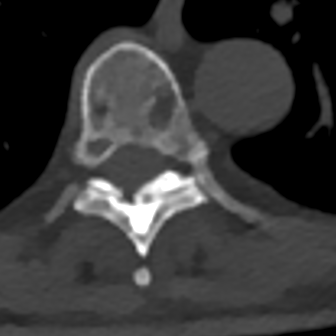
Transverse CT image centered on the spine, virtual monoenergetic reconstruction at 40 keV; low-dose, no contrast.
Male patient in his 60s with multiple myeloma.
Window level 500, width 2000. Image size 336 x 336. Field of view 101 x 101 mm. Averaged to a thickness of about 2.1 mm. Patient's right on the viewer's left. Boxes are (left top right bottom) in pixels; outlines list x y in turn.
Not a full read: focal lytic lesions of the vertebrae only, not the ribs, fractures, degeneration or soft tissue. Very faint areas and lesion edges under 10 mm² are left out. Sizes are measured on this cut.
Region: thoracic spine.
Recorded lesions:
[{"label": "focal osteolytic lesion", "size": "7 by 5 mm", "location": "(87 138 109 154)"},
{"label": "focal osteolytic lesion", "size": "5 by 4 mm", "location": "(94 103 108 118)"},
{"label": "focal osteolytic lesion", "size": "12 by 7 mm", "location": "outline (160 87 174 94 174 107 164 126 156 128 149 123 149 114 155 104 156 90)"}]